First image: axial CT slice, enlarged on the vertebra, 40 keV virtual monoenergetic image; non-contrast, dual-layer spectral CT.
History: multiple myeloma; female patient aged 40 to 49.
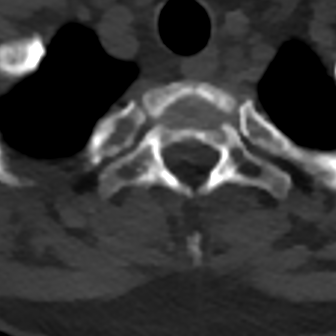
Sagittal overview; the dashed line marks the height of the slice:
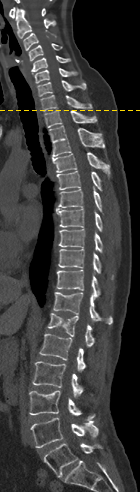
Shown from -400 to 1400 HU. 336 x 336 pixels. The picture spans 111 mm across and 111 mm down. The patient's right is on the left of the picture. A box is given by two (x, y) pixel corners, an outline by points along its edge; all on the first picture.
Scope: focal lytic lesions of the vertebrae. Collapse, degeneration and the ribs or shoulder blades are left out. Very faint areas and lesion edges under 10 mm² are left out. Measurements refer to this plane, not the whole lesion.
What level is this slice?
Levels in the slice: T1 and T2.
The vertebra's cross-section is at (98, 124)-(290, 197).
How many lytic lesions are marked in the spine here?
One focal lytic lesion.
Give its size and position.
0.7 x 0.4 cm focal lytic lesion, at (240, 162)-(260, 176).